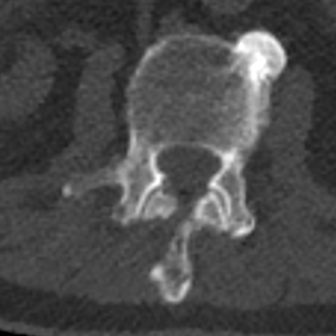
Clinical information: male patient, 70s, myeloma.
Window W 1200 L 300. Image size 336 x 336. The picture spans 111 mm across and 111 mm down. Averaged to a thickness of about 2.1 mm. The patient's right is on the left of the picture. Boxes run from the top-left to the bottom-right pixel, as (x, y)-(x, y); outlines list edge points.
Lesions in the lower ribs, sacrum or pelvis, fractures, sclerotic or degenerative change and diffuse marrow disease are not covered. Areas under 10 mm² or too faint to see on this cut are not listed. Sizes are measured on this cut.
Axial CT slice, enlarged on the vertebra, monoenergetic 80 keV image; non-contrast, dual-layer spectral CT.
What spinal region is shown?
The slice lies in the lumbar spine.
The slice cuts parts of L1 and L2.
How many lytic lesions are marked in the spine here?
One lytic lesion.
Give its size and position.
Lytic lesion, 16 mm, at (181, 47)-(227, 67).